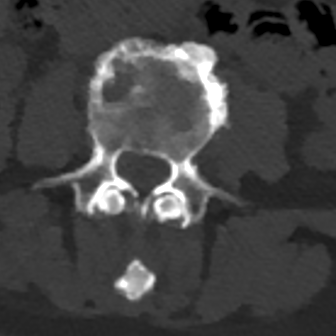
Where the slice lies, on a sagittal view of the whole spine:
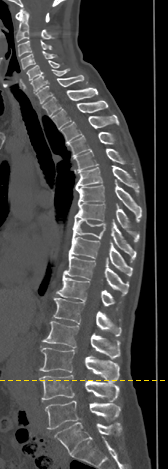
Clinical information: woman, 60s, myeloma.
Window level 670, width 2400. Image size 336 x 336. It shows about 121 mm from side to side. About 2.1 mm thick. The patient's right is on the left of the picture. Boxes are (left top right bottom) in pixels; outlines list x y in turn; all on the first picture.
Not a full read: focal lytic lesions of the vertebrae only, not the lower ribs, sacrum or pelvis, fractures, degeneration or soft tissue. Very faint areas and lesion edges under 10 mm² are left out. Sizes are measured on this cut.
First image: transverse CT image centered on the spine, monoenergetic 40 keV image; low-dose technique without contrast.
Levels in the slice: L3 and L4.
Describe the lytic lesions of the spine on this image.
15 x 8 mm osteolytic lesion, outline (128 66 133 74 133 83 128 89 127 95 116 101 107 101 102 95 105 86 113 85 115 74 117 72 125 73).
In all, one osteolytic lesion on this image.